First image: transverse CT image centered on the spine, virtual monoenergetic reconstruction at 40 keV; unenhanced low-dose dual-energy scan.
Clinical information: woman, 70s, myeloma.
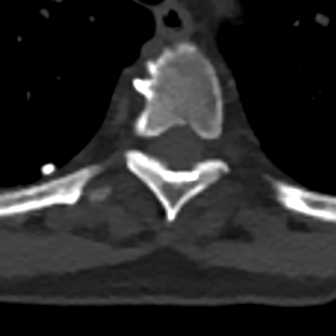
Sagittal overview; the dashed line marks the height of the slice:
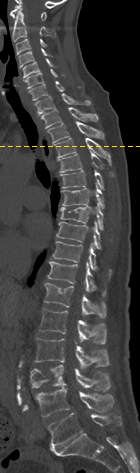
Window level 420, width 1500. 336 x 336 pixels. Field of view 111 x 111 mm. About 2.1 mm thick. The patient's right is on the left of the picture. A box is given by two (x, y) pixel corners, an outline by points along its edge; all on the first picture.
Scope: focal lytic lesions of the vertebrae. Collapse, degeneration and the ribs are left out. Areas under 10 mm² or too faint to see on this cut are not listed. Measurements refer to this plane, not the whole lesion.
Level: T4.
Vertebra: (127, 47)-(226, 220).
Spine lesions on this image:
No focal lytic lesion is marked on this image.